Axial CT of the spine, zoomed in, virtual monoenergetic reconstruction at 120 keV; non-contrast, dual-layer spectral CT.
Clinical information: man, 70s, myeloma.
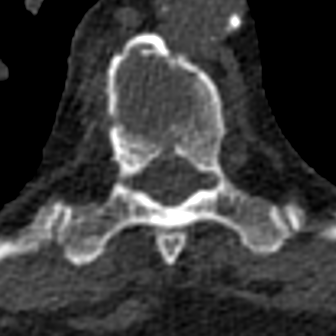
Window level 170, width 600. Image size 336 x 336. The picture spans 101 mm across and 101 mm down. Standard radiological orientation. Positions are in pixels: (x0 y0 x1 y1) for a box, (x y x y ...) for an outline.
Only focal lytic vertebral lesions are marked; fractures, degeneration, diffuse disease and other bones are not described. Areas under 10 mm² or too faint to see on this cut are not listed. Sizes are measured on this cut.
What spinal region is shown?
Thoracic spine.
The slice cuts parts of T8 and T9.
The vertebra's cross-section is at (58 34 288 264).
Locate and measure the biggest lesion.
Lytic lesion, 27 mm, outline (131 50 137 50 140 56 158 56 170 69 193 74 190 92 194 107 189 117 147 133 123 126 117 107 120 92 116 73).
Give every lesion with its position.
- Lytic lesion, 27 mm, outline (131 50 137 50 140 56 158 56 170 69 193 74 190 92 194 107 189 117 147 133 123 126 117 107 120 92 116 73).
- Lytic lesion, 6 mm, at (217 200 235 215).